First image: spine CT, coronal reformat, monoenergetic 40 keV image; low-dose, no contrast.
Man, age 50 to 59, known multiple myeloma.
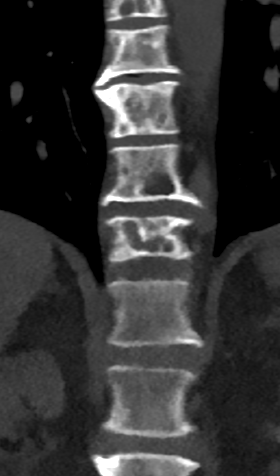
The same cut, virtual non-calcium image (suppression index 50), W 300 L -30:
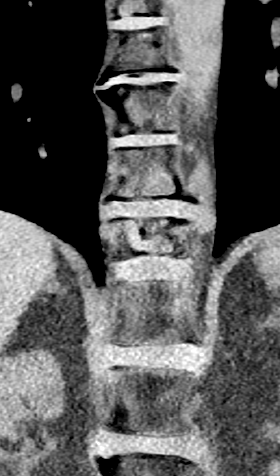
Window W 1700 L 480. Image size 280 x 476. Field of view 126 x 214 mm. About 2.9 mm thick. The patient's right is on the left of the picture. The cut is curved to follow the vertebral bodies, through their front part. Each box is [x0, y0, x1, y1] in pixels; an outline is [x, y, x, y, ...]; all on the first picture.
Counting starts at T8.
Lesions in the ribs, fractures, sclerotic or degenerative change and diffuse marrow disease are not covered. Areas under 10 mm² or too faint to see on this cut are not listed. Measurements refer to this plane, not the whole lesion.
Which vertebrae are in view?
Levels shown: T8 to L3.
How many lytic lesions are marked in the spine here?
Four lytic lesions.
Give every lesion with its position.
Lytic lesion, partly visible, at [119, 0, 144, 14].
Lytic lesion, 10 by 7 mm, at [125, 101, 142, 120].
Lytic lesion, 14 by 11 mm, at [143, 171, 173, 194].
Lytic lesion, 25 by 11 mm, outline [126, 221, 133, 221, 135, 223, 138, 237, 142, 242, 159, 236, 165, 243, 170, 244, 170, 250, 164, 250, 165, 246, 163, 244, 159, 244, 155, 251, 134, 248, 130, 244, 130, 240, 125, 232, 122, 230, 123, 223].